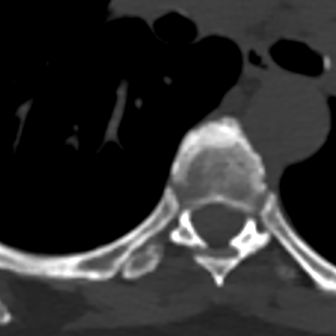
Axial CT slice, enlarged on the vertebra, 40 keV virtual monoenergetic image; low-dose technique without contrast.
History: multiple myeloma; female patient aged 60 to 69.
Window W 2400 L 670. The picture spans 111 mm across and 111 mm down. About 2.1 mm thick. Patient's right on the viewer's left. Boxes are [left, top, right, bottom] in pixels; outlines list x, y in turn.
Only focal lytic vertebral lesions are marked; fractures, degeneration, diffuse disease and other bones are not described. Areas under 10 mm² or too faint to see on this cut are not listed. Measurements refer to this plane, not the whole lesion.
The slice lies in the thoracic spine.
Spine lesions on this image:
No focal lytic lesion is marked on this image.